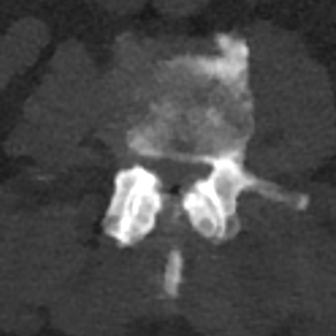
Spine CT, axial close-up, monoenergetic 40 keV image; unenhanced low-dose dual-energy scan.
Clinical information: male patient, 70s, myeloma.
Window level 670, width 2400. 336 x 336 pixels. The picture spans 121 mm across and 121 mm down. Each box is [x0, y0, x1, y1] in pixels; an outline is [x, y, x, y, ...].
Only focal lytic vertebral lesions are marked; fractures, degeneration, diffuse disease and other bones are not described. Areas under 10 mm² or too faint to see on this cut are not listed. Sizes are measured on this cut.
Lumbar spine.
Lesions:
No focal lytic lesion is marked on this image.